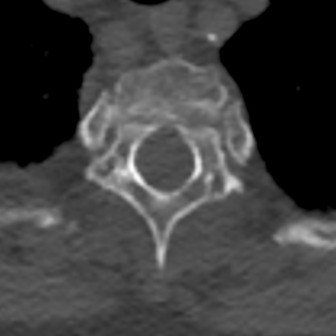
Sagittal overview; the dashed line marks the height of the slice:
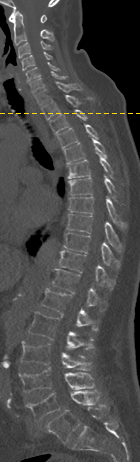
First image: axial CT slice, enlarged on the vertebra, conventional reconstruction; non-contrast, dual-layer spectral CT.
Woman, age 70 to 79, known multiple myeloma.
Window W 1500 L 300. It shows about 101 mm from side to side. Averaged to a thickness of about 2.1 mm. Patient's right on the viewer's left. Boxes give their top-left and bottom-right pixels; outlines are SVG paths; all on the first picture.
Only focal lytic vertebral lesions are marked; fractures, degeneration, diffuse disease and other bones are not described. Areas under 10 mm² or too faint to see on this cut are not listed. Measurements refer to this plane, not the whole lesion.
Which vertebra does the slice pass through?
Levels in the slice: T1 and T2.
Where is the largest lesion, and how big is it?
5 by 4 mm osteolytic lesion, at x1=172 y1=66 x2=188 y2=78.